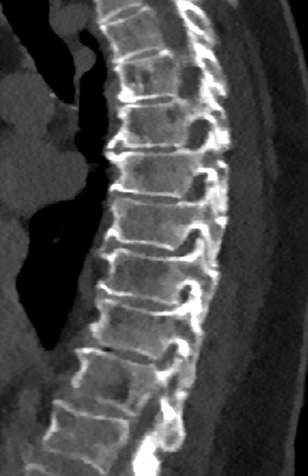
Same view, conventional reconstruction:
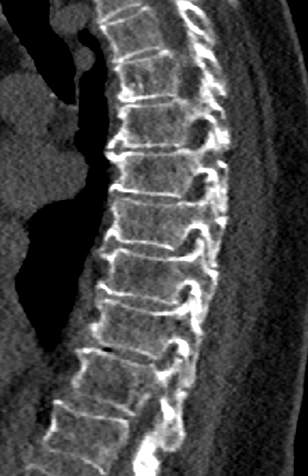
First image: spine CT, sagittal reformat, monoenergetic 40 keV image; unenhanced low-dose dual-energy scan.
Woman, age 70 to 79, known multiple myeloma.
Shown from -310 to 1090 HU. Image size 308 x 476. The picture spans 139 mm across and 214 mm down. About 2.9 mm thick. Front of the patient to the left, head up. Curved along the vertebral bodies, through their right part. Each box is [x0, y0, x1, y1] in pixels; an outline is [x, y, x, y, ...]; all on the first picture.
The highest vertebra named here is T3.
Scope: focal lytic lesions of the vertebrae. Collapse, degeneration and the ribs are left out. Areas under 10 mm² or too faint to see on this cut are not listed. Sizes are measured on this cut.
Levels shown: T3 to L1.
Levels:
T3: [95, 0, 235, 22]; T4: [101, 0, 216, 61]; T5: [114, 34, 227, 101]; T6: [110, 80, 229, 149]; T7: [107, 133, 227, 211]; T8: [105, 186, 225, 265]; T9: [99, 239, 218, 320]; T10: [90, 298, 203, 385]; T11: [73, 348, 186, 451]; T12: [43, 400, 162, 475]; L1: [26, 465, 54, 475]
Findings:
15 by 9 mm focal osteolytic lesion, outline [129, 67, 149, 72, 149, 82, 147, 84, 149, 92, 144, 92, 146, 86, 138, 75, 134, 81, 129, 81, 127, 78]. Focal osteolytic lesion, 12 by 6 mm, at [131, 110, 143, 135]. 7 by 5 mm focal osteolytic lesion, at [168, 108, 178, 122]. 9 by 7 mm focal osteolytic lesion, at [134, 159, 153, 176]. Focal osteolytic lesion, 25 by 9 mm, at [114, 262, 167, 281]. Focal osteolytic lesion, 11 by 7 mm, at [112, 377, 128, 401].
In all, six focal osteolytic lesions on this image. The largest measures 25 by 9 mm.